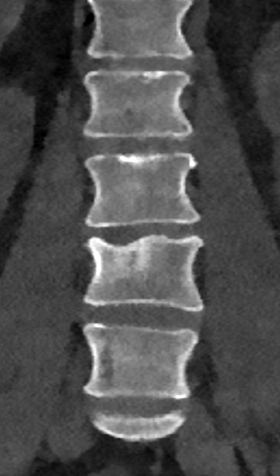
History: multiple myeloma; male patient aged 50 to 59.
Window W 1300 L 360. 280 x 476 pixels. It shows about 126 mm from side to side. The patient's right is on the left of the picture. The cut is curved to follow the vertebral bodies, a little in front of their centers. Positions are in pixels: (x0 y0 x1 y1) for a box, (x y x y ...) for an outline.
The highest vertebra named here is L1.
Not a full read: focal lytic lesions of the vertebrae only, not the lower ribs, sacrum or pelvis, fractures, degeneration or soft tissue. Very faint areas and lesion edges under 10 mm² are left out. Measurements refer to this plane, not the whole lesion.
Coronal CT reformat of the spine, monoenergetic 40 keV image; low-dose, no contrast.
Vertebrae in view: L1 to L5.
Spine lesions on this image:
| Label | Size on this cut | Position |
|---|---|---|
| lytic lesion | 0.8 x 0.3 cm | (103 361 110 377) |